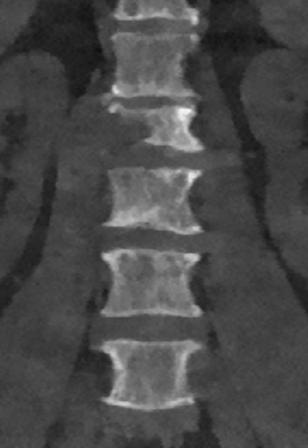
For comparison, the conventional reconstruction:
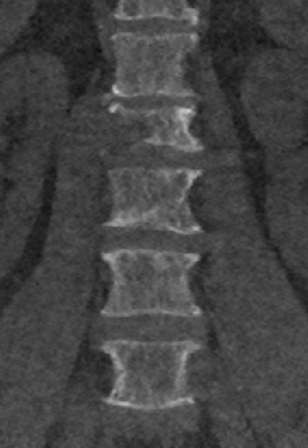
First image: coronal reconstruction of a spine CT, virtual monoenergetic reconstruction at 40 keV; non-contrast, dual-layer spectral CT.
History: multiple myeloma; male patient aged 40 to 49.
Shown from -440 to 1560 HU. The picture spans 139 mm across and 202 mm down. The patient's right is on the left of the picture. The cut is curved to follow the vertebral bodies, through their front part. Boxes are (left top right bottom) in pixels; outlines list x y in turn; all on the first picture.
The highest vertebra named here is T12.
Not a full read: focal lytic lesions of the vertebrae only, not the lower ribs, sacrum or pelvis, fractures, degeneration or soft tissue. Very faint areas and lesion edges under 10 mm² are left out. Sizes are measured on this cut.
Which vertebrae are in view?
The image shows T12 to L5.
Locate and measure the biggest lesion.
1.9 x 1.1 cm osteolytic lesion, outline (115 113 120 114 124 119 132 117 138 121 143 121 148 125 152 125 150 136 140 140 128 140 131 133 123 126 122 122 113 115).
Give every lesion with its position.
0.7 x 0.5 cm osteolytic lesion, at (123 4 137 15).
1.9 x 1.1 cm osteolytic lesion, outline (115 113 120 114 124 119 132 117 138 121 143 121 148 125 152 125 150 136 140 140 128 140 131 133 123 126 122 122 113 115).
1.8 x 0.9 cm osteolytic lesion, outline (180 174 185 176 185 183 183 186 177 187 179 191 178 198 152 197 152 194 159 194 162 190 168 189 171 191 175 178).
1.2 x 0.8 cm osteolytic lesion, at (136 255 153 280).
0.6 x 0.5 cm osteolytic lesion, at (171 265 182 276).
1.2 x 0.8 cm osteolytic lesion, at (149 348 172 367).